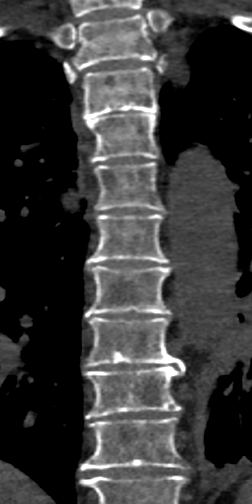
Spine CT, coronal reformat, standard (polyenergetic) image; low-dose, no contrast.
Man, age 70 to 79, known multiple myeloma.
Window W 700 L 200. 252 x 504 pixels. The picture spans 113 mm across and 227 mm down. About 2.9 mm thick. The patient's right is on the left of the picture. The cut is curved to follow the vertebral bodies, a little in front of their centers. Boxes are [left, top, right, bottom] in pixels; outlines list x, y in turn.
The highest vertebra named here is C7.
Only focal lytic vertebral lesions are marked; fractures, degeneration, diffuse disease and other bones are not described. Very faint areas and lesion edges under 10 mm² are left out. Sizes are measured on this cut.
Vertebrae in view: C7 to T10.
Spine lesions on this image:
Focal osteolytic lesion, 5 mm, at [105, 76, 113, 84].
Focal osteolytic lesion, 4 mm, at [138, 125, 145, 132].
Focal osteolytic lesion, 9 mm, at [102, 171, 117, 188]; attenuation near 60 HU.
Focal osteolytic lesion, 5 mm, at [138, 169, 145, 179].
Focal osteolytic lesion, 16 mm, outline [120, 280, 128, 282, 130, 288, 141, 300, 136, 302, 125, 301, 121, 304, 110, 302, 108, 300, 110, 295, 107, 294, 110, 292, 109, 287]; attenuation near 70 HU.
Focal osteolytic lesion, 6 mm, at [140, 334, 147, 346].
Focal osteolytic lesion, 14 mm, outline [146, 380, 156, 384, 160, 392, 160, 405, 146, 405, 140, 400, 138, 396, 138, 385, 142, 385]; attenuation near 70 HU.
Focal osteolytic lesion, 8 mm, at [120, 425, 131, 442].